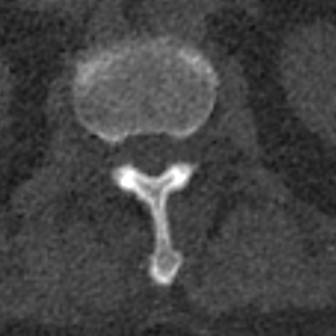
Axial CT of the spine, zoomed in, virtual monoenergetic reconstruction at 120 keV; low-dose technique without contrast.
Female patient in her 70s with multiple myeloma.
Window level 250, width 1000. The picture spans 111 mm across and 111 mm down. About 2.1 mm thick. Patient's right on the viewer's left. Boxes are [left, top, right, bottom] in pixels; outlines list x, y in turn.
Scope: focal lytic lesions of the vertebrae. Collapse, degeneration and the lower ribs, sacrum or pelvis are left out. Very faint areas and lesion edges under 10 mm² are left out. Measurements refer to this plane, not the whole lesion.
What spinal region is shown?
Region: lumbar spine.
This is L1.
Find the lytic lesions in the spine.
No focal lytic lesion is marked on this image.